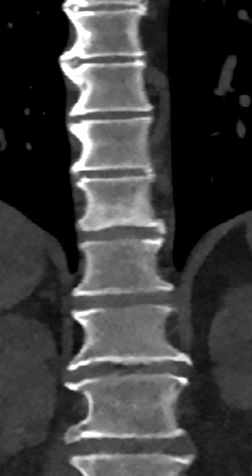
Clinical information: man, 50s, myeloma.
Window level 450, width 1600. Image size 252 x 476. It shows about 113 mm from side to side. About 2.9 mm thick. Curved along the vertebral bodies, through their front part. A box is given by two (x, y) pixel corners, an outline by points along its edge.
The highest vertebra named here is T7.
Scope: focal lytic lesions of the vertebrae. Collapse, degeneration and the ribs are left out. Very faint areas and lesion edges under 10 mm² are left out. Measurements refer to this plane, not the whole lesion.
Coronal reconstruction of a spine CT, monoenergetic 40 keV image; non-contrast, dual-layer spectral CT.
The image shows T7 to L3.
Lesions:
No lytic lesion is recorded on this cut.